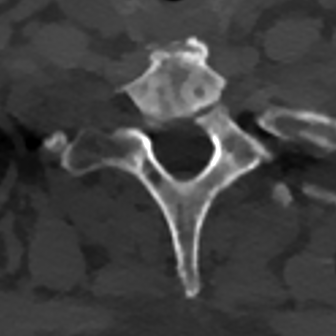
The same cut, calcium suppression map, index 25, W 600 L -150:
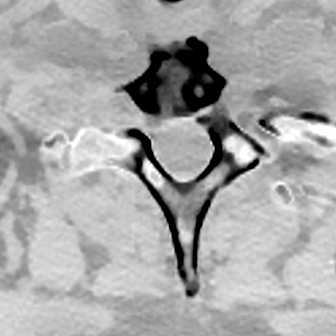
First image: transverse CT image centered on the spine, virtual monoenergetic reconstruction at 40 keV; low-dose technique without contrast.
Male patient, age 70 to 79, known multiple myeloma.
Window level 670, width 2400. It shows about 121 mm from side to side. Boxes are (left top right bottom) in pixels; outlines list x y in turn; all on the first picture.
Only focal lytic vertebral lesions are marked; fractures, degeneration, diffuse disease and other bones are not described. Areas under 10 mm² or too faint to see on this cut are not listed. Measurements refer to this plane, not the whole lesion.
The slice lies in the cervical and thoracic spine.
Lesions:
Osteolytic lesion, 7 x 5 mm, at (172 68 187 83).
Total: one osteolytic lesion.